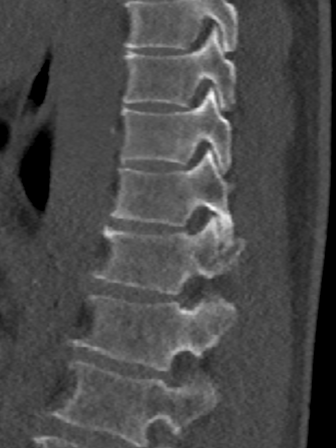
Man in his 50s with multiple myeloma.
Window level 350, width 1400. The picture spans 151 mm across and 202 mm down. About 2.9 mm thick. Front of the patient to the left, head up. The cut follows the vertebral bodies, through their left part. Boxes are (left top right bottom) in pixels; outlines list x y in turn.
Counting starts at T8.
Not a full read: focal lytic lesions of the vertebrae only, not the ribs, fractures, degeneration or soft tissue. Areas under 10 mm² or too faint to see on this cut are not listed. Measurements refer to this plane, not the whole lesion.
Sagittal reconstruction of a spine CT, standard (polyenergetic) image; unenhanced low-dose dual-energy scan.
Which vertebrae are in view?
The image shows T8 to L3.
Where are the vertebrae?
T8: (125 0 237 50)
T9: (123 28 235 109)
T10: (120 88 231 170)
T11: (110 150 233 236)
T12: (93 216 244 294)
L1: (71 294 235 370)
L2: (52 362 218 447)
L3: (34 437 169 447)
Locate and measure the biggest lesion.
7 mm osteolytic lesion, at (206 184 220 193).